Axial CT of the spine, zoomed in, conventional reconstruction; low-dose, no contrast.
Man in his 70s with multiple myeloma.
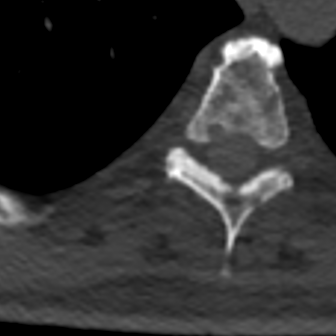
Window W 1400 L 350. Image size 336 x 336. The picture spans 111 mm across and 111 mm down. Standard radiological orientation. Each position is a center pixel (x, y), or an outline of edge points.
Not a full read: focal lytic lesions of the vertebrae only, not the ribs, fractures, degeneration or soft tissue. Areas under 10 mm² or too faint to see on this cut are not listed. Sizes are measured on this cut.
Region: thoracic spine.
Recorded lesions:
| Label | Size on this cut | Position |
|---|---|---|
| focal osteolytic lesion | 5 mm | center (214, 131) |
| focal osteolytic lesion | 8 mm | center (223, 96) |
| focal osteolytic lesion | 11 mm | center (244, 73) |
| focal osteolytic lesion | 7 mm | center (270, 103) |